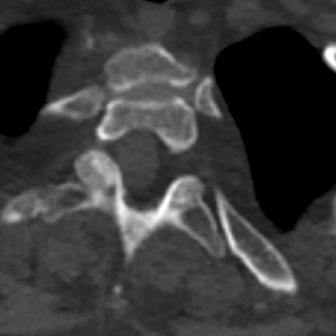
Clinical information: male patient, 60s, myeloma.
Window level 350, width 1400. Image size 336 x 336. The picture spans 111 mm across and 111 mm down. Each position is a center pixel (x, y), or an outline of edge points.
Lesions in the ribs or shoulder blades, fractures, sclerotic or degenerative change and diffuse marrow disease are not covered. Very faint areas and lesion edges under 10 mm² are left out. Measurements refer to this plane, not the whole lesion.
Transverse CT image centered on the spine, conventional image; non-contrast, dual-layer spectral CT.
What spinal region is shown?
Region: thoracic spine.
The slice cuts parts of T1, T2 and T3.
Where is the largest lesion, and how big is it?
No lytic lesion was outlined on this cut.